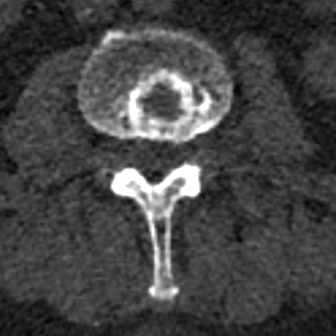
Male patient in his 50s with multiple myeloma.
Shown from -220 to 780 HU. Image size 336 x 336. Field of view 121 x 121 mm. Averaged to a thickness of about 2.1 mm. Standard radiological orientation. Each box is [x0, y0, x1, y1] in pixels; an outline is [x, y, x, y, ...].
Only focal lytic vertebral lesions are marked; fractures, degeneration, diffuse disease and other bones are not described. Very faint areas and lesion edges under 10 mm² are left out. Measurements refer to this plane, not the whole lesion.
Axial CT of the spine, zoomed in, conventional image; non-contrast, dual-layer spectral CT.
Lumbar spine.
This is L3.
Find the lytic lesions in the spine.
Lytic lesion, 1.5 x 1.1 cm, at [141, 85, 180, 119]; mean about 50 HU. 0.4 x 0.3 cm lytic lesion, at [157, 223, 164, 233].
Summary: two lytic lesions. Largest: 1.5 x 1.1 cm.